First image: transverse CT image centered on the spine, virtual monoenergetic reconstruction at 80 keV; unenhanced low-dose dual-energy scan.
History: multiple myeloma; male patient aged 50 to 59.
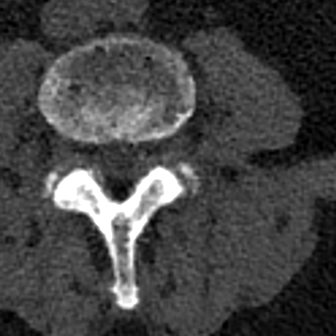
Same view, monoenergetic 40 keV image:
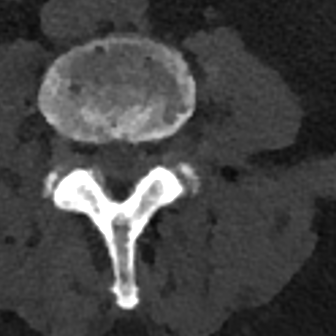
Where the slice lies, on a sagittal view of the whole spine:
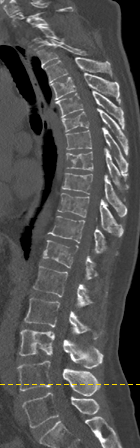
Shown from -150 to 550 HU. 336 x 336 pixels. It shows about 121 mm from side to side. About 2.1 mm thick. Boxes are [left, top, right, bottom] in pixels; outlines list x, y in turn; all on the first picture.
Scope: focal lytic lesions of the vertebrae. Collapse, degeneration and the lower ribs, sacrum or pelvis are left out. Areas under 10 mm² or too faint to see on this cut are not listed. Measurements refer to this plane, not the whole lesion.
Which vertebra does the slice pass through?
This is L4.
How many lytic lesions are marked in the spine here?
One focal lytic lesion.
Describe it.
Focal lytic lesion, 10 by 7 mm, at [163, 103, 188, 124].